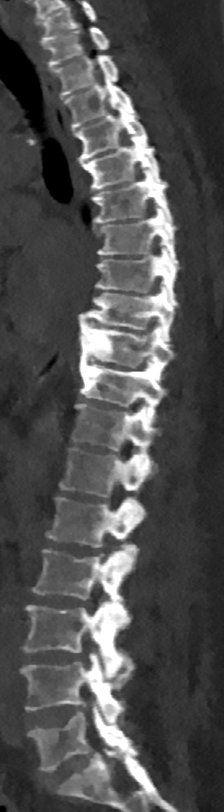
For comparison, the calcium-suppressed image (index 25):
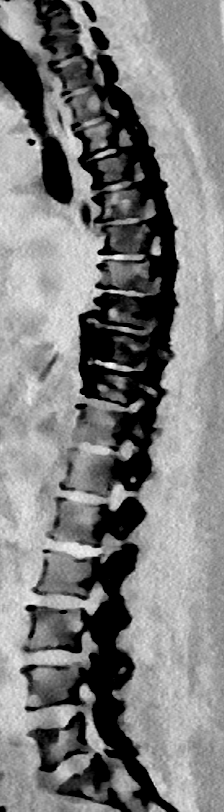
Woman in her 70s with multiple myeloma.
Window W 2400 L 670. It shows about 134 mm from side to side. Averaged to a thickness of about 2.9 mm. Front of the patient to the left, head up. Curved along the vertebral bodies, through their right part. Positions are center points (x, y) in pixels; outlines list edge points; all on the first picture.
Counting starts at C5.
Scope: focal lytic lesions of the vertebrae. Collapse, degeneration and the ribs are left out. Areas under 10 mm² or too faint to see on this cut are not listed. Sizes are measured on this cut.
Top picture: sagittal reconstruction of a spine CT, monoenergetic 40 keV image; low-dose technique without contrast.
The image shows C5 to L5.
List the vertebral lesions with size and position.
Lytic lesion, 4 mm, at center (57, 19). 10 mm lytic lesion, at center (93, 103). 17 mm lytic lesion, at center (98, 131). Lytic lesion, 9 mm, at center (107, 208). 7 mm lytic lesion, seen as 2 separate areas, of which the first was measured, center (124, 204) and center (114, 199). 7 mm lytic lesion, at center (113, 313). Lytic lesion, 6 mm, at center (133, 347). Lytic lesion, 7 mm, at center (102, 387). Lytic lesion, 12 mm, at center (61, 739).
Summary: nine lytic lesions. Largest: 17 mm.